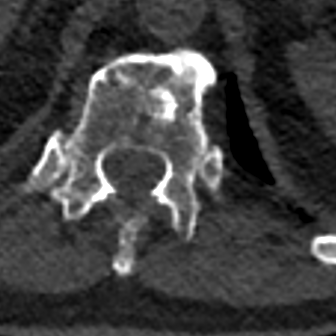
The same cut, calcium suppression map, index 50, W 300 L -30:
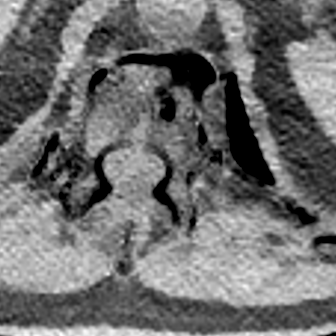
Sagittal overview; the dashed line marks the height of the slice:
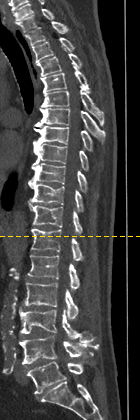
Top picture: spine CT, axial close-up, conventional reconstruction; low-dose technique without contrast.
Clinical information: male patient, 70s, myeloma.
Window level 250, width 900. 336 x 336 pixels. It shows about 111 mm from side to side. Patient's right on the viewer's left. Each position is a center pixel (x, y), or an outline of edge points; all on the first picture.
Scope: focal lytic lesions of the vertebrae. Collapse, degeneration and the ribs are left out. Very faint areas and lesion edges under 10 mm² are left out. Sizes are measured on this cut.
The slice cuts parts of T11 and T12.
Findings:
No lytic lesion was outlined on this cut.